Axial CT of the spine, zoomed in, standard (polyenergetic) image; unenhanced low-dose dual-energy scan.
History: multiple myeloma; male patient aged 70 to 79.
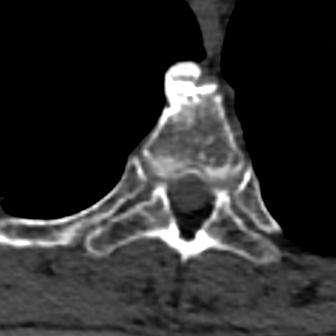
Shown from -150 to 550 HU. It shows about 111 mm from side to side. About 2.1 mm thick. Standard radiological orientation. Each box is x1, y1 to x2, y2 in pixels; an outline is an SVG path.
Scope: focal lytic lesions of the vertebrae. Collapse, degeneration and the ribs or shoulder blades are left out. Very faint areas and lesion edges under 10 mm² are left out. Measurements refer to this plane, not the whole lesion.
Region: thoracic spine.
Recorded lesions:
Focal lytic lesion, 0.8 x 0.4 cm, at x1=198 y1=119 x2=220 y2=132. 0.7 x 0.5 cm focal lytic lesion, at x1=210 y1=142 x2=226 y2=161.
Summary: two focal lytic lesions.